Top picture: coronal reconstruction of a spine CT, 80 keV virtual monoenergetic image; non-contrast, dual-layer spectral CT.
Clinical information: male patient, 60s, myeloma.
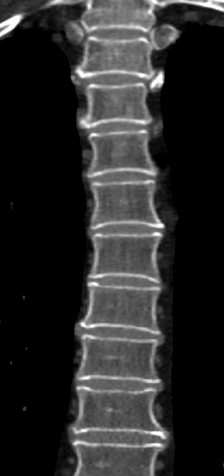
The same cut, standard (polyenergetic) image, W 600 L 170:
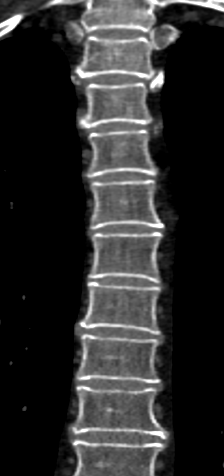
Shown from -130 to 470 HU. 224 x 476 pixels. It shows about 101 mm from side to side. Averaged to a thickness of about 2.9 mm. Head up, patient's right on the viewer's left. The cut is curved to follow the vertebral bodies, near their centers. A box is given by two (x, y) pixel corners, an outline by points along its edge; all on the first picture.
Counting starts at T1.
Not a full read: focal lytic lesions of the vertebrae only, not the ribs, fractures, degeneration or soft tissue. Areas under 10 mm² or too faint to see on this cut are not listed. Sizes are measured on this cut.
Levels shown: T1 to T10.
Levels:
T1: (81, 0)-(154, 31)
T2: (77, 37)-(153, 78)
T3: (81, 83)-(150, 127)
T4: (88, 131)-(155, 176)
T5: (90, 180)-(162, 227)
T6: (90, 233)-(161, 282)
T7: (81, 283)-(160, 333)
T8: (77, 335)-(158, 382)
T9: (73, 386)-(166, 436)
T10: (73, 441)-(162, 475)
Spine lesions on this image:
| Label | Size on this cut | Position |
|---|---|---|
| focal osteolytic lesion | partly shown | (135, 0)-(147, 7) |